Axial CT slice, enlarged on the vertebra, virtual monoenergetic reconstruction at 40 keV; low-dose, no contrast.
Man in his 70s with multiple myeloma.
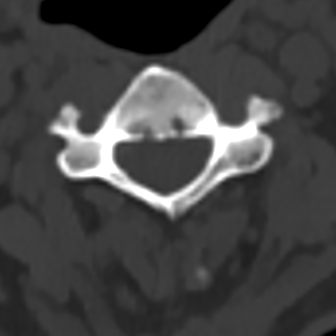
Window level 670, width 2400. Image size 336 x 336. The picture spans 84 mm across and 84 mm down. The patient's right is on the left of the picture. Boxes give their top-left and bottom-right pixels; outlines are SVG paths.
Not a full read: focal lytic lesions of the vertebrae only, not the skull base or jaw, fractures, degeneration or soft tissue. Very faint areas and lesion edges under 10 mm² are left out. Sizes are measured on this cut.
Region: cervical spine.
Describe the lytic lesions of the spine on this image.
No lytic lesion was outlined on this cut.